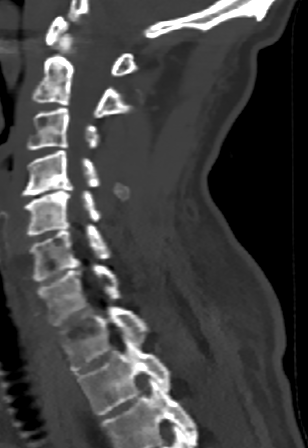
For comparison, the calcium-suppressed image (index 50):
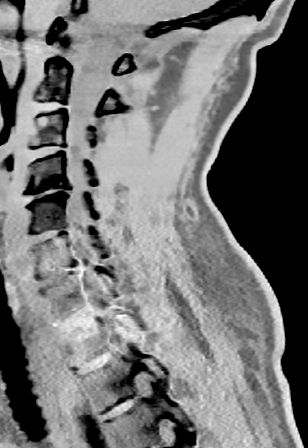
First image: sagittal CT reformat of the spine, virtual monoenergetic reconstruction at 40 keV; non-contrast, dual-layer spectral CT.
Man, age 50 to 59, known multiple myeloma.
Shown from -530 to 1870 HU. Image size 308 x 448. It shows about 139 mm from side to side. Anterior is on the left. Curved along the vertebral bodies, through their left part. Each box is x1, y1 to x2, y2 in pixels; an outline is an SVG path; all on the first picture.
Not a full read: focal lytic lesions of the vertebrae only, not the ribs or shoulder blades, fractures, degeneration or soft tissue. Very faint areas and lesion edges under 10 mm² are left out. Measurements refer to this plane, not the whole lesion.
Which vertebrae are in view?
Vertebrae in view: C1 to T4.
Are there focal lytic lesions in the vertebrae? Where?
Osteolytic lesion, 5 x 4 mm, at x1=38 y1=117 x2=47 y2=126.
Osteolytic lesion, 7 x 5 mm, at x1=44 y1=258 x2=54 y2=271.
Osteolytic lesion, 8 x 5 mm, seen as 2 separate areas, of which the first was measured, x1=68 y1=327 x2=83 y2=339 and x1=88 y1=327 x2=97 y2=334.
Osteolytic lesion, 5 x 3 mm, at x1=105 y1=394 x2=113 y2=403.